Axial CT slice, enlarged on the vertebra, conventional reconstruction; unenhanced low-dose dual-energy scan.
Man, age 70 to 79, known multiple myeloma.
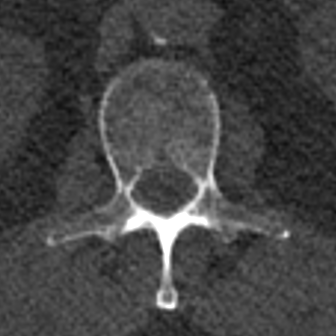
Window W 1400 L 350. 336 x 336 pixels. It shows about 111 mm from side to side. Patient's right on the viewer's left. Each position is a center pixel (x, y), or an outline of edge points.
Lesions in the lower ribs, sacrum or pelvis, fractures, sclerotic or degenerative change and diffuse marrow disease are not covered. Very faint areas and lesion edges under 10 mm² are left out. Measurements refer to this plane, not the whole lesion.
The slice lies in the lumbar spine.
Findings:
No focal lytic lesion is marked on this image.